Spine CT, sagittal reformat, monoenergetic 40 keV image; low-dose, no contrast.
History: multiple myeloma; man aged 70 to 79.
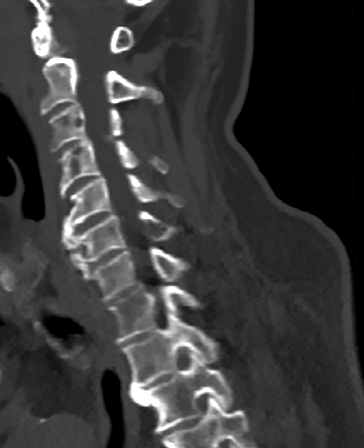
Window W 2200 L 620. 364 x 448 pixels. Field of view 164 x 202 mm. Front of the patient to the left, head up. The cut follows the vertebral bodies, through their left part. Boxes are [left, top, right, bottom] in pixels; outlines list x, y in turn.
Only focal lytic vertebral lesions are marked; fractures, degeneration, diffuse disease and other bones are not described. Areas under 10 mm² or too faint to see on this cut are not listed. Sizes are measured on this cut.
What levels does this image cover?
The image shows C1 to T4.
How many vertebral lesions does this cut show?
Three focal osteolytic lesions.
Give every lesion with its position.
- Focal osteolytic lesion, 0.8 x 0.4 cm, at [70, 159, 78, 175].
- Focal osteolytic lesion, 0.4 x 0.3 cm, at [146, 363, 154, 370].
- Focal osteolytic lesion, 1.5 x 0.7 cm, at [176, 383, 193, 415].